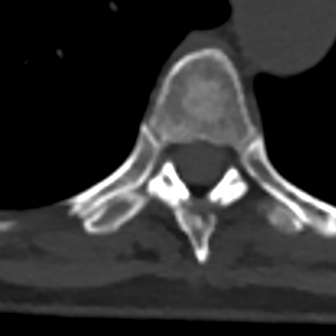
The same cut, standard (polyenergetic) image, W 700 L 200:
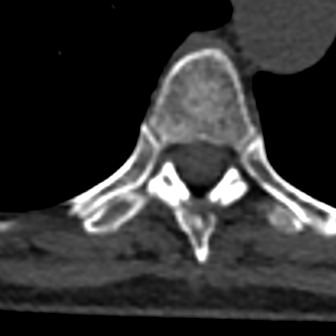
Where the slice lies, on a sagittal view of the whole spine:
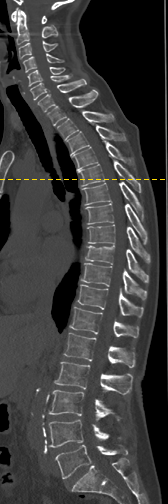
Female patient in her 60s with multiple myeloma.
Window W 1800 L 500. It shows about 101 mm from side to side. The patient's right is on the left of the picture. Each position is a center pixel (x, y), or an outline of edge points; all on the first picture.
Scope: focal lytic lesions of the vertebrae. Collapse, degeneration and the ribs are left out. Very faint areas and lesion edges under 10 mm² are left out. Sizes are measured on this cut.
First image: transverse CT image centered on the spine, virtual monoenergetic reconstruction at 40 keV; low-dose technique without contrast.
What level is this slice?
Levels in the slice: T5 and T6.
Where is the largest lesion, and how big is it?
No lytic lesion is recorded on this cut.